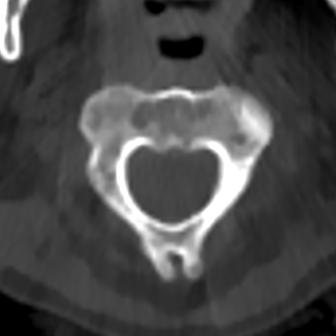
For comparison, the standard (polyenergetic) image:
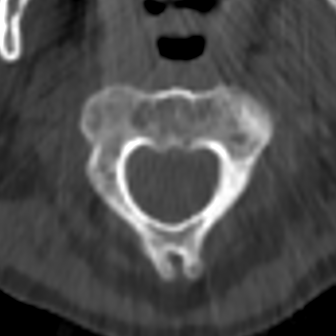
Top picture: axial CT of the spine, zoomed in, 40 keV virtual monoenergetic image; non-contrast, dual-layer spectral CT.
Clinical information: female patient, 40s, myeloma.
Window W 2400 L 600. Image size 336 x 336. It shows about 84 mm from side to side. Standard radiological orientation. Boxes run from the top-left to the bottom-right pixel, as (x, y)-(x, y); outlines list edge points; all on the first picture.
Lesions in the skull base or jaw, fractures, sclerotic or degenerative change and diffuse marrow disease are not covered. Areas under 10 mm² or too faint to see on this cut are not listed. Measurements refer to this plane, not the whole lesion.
This is C2.
Spine lesions on this image:
[{"label": "focal lytic lesion", "size": "1.3 x 0.6 cm", "location": "outline (167, 98) (178, 100) (174, 111) (166, 109) (156, 114) (143, 127) (133, 123) (133, 111) (141, 103) (148, 102) (154, 108)"}]